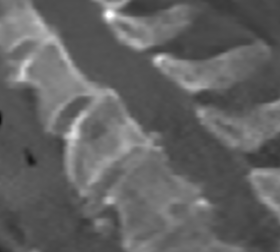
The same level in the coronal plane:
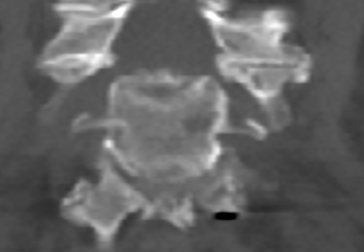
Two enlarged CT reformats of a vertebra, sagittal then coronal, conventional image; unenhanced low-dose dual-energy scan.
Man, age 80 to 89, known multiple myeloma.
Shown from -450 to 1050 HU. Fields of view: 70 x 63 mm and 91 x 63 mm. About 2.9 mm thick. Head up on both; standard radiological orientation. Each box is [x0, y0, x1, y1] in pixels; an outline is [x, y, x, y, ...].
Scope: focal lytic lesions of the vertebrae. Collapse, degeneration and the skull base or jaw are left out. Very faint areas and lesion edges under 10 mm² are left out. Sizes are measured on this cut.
Region: cervical spine.
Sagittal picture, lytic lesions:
0.5 x 0.4 cm focal osteolytic lesion, at [84, 123, 105, 140].
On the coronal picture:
0.8 x 0.4 cm focal osteolytic lesion, at [182, 112, 211, 132].
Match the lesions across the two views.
Sagittal [84, 123, 105, 140] matches coronal [182, 112, 211, 132].